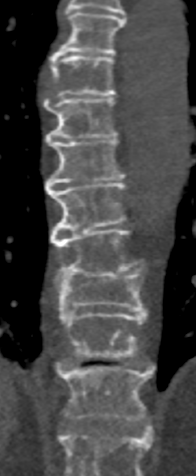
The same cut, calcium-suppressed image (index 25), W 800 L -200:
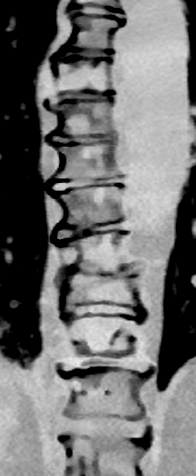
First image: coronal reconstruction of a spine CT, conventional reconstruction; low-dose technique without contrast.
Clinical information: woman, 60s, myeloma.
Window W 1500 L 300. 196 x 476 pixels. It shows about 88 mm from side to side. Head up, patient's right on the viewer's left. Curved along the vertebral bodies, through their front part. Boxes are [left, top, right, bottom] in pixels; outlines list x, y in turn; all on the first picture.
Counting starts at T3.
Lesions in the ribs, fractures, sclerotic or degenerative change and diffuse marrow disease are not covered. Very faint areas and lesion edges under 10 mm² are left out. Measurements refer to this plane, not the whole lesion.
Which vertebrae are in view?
The image shows T3 to L1.
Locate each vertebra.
T3: [66, 0, 123, 13]
T4: [56, 12, 125, 55]
T5: [51, 56, 115, 94]
T6: [44, 93, 117, 137]
T7: [46, 137, 123, 184]
T8: [46, 183, 126, 233]
T9: [51, 230, 138, 276]
T10: [55, 270, 145, 312]
T11: [59, 313, 145, 357]
T12: [56, 364, 154, 420]
L1: [59, 426, 152, 475]
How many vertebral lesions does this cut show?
Ten lytic lesions.
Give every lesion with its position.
- Lytic lesion, 15 mm, at [79, 19, 107, 42].
- Lytic lesion, 24 mm, at [53, 65, 106, 90].
- Lytic lesion, 11 mm, at [66, 116, 89, 134].
- Lytic lesion, 9 mm, at [92, 103, 106, 123].
- Lytic lesion, 9 mm, at [95, 147, 103, 165].
- Lytic lesion, 8 mm, seen as 2 separate areas, of which the first was measured, [94, 188, 104, 205] and [69, 208, 83, 220].
- Lytic lesion, 19 mm, seen as 2 separate areas, of which the first was measured, [81, 235, 118, 270] and [66, 248, 76, 262].
- Lytic lesion, 20 mm, at [85, 283, 129, 301].
- Lytic lesion, 29 mm, outline [93, 317, 132, 321, 136, 327, 132, 333, 123, 333, 117, 328, 110, 335, 106, 349, 92, 349, 86, 341, 77, 340, 73, 330, 79, 320].
- Lytic lesion, partly visible, outline [77, 439, 84, 440, 95, 459, 100, 459, 109, 453, 113, 453, 116, 449, 126, 444, 128, 451, 123, 457, 131, 463, 134, 475, 120, 475, 114, 469, 112, 469, 108, 475, 103, 475, 99, 460, 87, 462, 85, 460, 87, 458, 86, 455, 79, 456, 75, 454].